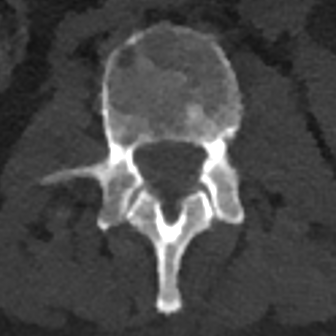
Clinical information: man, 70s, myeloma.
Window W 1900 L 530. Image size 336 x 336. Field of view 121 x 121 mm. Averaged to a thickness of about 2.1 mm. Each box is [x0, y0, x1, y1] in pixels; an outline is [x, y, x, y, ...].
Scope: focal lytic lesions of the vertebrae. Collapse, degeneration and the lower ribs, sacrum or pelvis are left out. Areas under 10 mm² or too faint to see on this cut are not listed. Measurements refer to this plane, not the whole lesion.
Spine CT, axial close-up, virtual monoenergetic reconstruction at 40 keV; low-dose, no contrast.
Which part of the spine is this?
Lumbar spine.
Levels in the slice: L2 and L3.
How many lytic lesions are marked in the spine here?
One focal osteolytic lesion.
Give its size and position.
- 8 x 6 mm focal osteolytic lesion, at [119, 47, 134, 68].